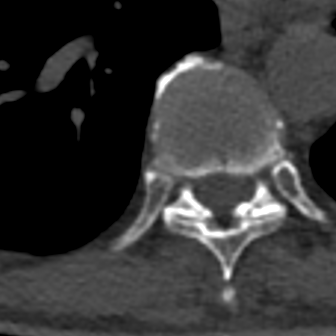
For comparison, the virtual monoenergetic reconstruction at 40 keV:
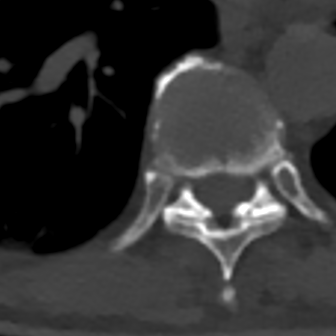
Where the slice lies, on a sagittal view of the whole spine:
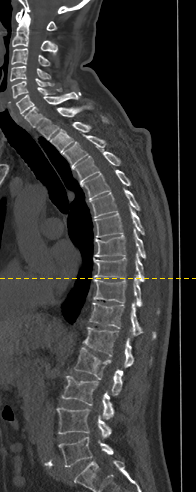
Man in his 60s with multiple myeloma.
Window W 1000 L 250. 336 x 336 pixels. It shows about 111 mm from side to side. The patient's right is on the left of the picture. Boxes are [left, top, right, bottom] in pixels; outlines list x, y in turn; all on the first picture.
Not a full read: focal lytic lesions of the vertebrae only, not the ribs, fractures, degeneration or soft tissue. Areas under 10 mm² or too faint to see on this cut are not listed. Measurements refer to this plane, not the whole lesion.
First image: axial CT slice, enlarged on the vertebra, conventional reconstruction; low-dose, no contrast.
Levels in the slice: T9 and T10.
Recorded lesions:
No lytic lesion was outlined on this cut.